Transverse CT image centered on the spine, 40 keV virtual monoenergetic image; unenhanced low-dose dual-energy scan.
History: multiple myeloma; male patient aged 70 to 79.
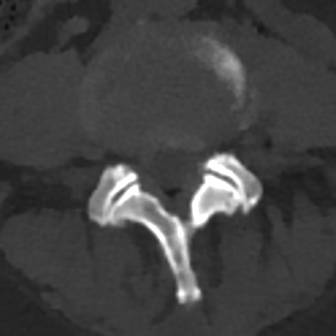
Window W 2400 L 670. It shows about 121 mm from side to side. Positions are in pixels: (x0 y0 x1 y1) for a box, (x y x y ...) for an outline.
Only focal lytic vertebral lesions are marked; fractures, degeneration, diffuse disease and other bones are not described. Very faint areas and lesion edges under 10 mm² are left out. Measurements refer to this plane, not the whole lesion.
The slice lies in the lumbar spine.
Levels in the slice: L4 and L5.
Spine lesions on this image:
No lytic lesion is recorded on this cut.